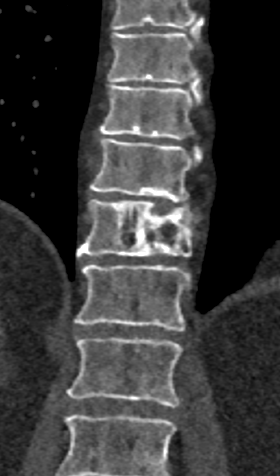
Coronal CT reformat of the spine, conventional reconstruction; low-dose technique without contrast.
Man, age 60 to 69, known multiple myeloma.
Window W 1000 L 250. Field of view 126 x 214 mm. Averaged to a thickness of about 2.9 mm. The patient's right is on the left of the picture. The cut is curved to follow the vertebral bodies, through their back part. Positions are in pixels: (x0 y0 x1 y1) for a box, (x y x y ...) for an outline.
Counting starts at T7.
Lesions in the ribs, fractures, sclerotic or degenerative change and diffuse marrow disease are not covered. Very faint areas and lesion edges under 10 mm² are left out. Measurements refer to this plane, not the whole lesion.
The image shows T7 to L2.
Findings:
| Label | Size on this cut | Position |
|---|---|---|
| focal osteolytic lesion | 0.6 x 0.2 cm | (177 109 182 121) |
| focal osteolytic lesion | 1.3 x 0.5 cm, about 20 HU inside | (123 216 134 244) |
| focal osteolytic lesion | 0.7 x 0.4 cm | (164 225 173 239) |
| focal osteolytic lesion | 0.6 x 0.4 cm | (90 458 98 471) |
| focal osteolytic lesion | 0.7 x 0.4 cm | (127 436 136 450) |